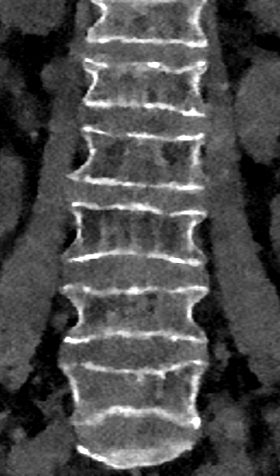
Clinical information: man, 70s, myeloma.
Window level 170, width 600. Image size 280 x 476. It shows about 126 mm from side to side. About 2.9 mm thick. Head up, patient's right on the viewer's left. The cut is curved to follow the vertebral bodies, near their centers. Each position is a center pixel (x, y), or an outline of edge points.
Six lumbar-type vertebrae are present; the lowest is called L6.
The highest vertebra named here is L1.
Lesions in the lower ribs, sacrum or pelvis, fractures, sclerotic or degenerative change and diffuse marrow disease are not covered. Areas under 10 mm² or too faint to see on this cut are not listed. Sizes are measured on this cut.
Coronal reconstruction of a spine CT, monoenergetic 40 keV image; low-dose technique without contrast.
Levels shown: L1 to L6.
Lesions:
Focal osteolytic lesion, 11 mm, at center (138, 26). 13 mm focal osteolytic lesion, at center (175, 153). Focal osteolytic lesion, 26 mm, in 3 parts (size of the first), outline (84, 210) (109, 210) (114, 213) (111, 218) (107, 218) (103, 215) (99, 220) (97, 250) (93, 252) (74, 253) (73, 251) (75, 250) (81, 252) (87, 250) (83, 246) (84, 238) (81, 234), center (169, 236) and center (124, 226). 19 mm focal osteolytic lesion, outline (95, 298) (102, 299) (104, 302) (108, 302) (108, 299) (114, 301) (108, 303) (110, 307) (104, 312) (103, 317) (97, 319) (84, 329) (83, 325) (87, 323) (87, 319) (83, 311) (89, 307) (90, 303).
Summary: four focal osteolytic lesions. Largest: 26 mm.